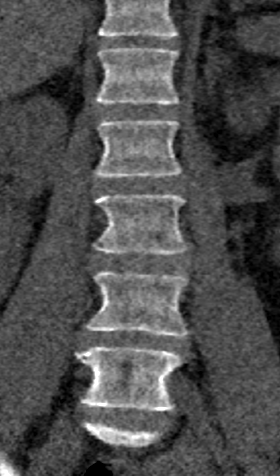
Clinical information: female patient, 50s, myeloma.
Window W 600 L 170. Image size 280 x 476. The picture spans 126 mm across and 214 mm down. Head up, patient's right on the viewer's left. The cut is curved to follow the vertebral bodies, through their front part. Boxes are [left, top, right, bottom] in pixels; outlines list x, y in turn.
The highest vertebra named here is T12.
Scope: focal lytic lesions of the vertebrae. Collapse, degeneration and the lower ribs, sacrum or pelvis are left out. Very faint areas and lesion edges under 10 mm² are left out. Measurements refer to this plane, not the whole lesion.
Spine CT, coronal reformat, standard (polyenergetic) image; unenhanced low-dose dual-energy scan.
The image shows T12 to L5.
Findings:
No lytic lesion was outlined on this cut.